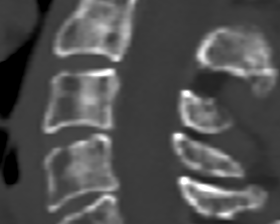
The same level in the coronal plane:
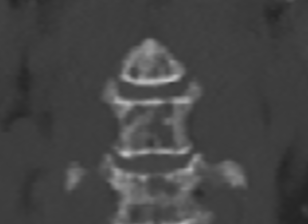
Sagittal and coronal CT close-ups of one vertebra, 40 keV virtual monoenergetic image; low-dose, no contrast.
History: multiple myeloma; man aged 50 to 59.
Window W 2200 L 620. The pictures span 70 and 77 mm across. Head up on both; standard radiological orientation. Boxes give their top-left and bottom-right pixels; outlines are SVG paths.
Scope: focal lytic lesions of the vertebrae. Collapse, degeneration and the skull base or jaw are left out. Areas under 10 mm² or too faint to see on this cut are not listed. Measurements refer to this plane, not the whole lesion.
Cervical spine.
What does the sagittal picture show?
- Osteolytic lesion, 12 mm, outline M67 76H73L79 83L71 95L74 115L54 120L57 99L66 94L64 80Z.
- Osteolytic lesion, 12 mm, outline M63 148L67 150L63 174L75 188L57 196L53 157Z.
- Osteolytic lesion, partly visible, at x1=72 y1=211 x2=102 y2=223.
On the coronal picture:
Osteolytic lesion, 14 mm, seen as 2 separate areas, of which the first was measured, outline M166 103L172 105V111L163 122L172 129L175 145L155 144L152 148L143 144L136 148L131 140L135 126L147 125L154 110Z and x1=126 y1=106 x2=145 y2=122.
Osteolytic lesion, partly visible, seen as 2 separate areas, outline M134 204L141 205L147 211L155 207H174L176 218L160 223L150 220L131 223L130 207Z and outline M152 173H159L177 184L179 191L173 195L161 191L151 193L146 187V180Z.